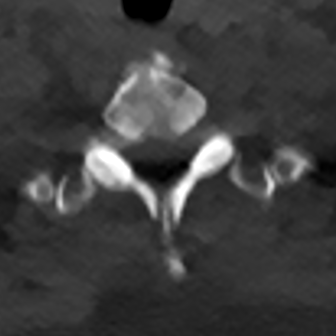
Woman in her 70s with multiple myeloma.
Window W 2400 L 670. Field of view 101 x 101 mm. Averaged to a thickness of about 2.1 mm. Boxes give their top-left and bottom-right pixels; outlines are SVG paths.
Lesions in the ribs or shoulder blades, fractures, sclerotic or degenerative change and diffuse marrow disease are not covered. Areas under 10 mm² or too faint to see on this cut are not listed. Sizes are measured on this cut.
Spine CT, axial close-up, virtual monoenergetic reconstruction at 40 keV; non-contrast, dual-layer spectral CT.
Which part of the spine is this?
The slice lies in the cervical and thoracic spine.
The slice cuts parts of C7 and T1.
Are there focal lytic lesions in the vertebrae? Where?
No lytic lesion was outlined on this cut.